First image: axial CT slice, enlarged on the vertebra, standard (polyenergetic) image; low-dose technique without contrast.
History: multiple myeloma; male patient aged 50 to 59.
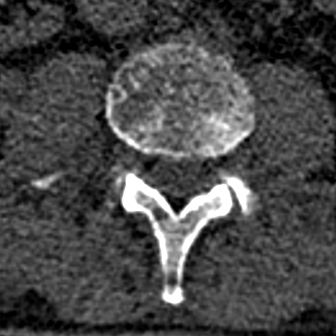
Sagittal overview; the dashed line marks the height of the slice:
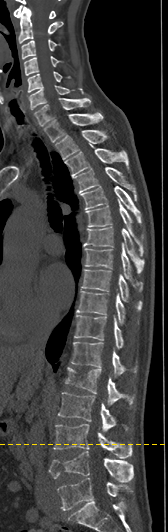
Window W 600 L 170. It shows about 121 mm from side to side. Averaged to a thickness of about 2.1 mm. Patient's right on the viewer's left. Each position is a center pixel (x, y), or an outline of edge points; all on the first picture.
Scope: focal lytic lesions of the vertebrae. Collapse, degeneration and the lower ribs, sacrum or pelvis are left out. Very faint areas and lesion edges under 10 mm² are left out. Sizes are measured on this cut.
The slice cuts parts of L3 and L4.
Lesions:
- 35 x 20 mm focal lytic lesion, outline (178, 50) (179, 61) (184, 65) (182, 89) (176, 93) (166, 77) (161, 89) (161, 105) (154, 104) (151, 117) (148, 113) (143, 119) (134, 120) (129, 130) (121, 129) (111, 118) (111, 109) (116, 103) (114, 90) (117, 88) (120, 93) (119, 101) (129, 95) (119, 83) (121, 71) (137, 61) (143, 62) (135, 77) (130, 72) (128, 74) (131, 86) (139, 90) (147, 80) (147, 66) (159, 66) (164, 56) (173, 52) (176, 55).
- 5 x 4 mm focal lytic lesion, at center (159, 213).
- 6 x 4 mm focal lytic lesion, at center (169, 279).